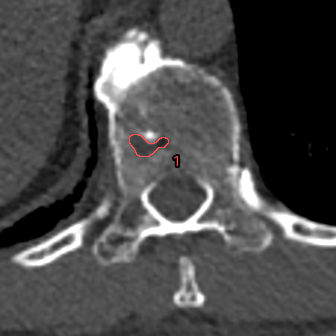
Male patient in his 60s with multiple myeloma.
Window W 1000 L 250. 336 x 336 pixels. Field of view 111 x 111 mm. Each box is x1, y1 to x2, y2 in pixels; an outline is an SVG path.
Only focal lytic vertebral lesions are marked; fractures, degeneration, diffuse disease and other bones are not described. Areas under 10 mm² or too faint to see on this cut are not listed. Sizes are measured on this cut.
Transverse CT image centered on the spine, conventional reconstruction; low-dose technique without contrast.
The slice lies in the thoracic spine.
Levels in the slice: T10 and T11.
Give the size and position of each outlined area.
1. Lytic lesion, 12 x 7 mm, outline M133 135L140 136L148 144H154L162 138L167 142L148 155H140L130 142V137Z; mean about 0 HU.